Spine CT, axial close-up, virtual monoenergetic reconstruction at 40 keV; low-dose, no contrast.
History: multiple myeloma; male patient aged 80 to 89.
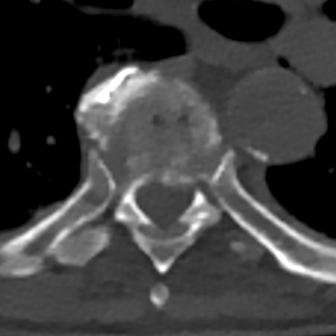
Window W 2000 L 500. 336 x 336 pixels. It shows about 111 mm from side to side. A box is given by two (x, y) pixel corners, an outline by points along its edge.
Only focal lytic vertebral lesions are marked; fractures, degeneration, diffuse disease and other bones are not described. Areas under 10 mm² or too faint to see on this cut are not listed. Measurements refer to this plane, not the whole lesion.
Region: thoracic spine.
Levels in the slice: T5, T6 and T7.
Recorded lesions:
No lytic lesion is recorded on this cut.